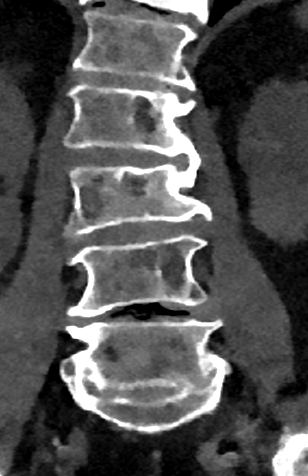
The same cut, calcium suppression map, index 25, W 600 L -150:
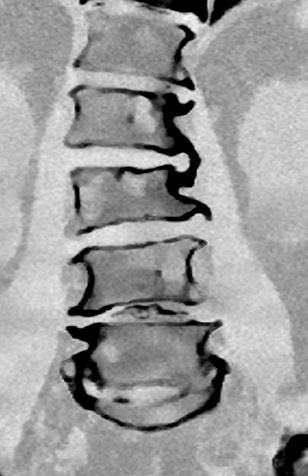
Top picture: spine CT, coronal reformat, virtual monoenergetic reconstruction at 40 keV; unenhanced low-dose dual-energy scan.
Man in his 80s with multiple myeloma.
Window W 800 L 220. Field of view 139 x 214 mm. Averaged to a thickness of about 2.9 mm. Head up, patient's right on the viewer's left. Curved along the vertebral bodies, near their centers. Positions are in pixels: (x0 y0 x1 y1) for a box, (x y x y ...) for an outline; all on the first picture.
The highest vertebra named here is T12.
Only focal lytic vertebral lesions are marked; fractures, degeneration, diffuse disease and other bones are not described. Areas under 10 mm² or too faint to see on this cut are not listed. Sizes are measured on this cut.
Levels shown: T12 to L5.
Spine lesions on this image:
Focal osteolytic lesion, 1.6 x 0.9 cm, at (134 99 155 132). 1.5 x 0.7 cm focal osteolytic lesion, at (81 187 95 218). Focal osteolytic lesion, 1.2 x 0.9 cm, at (124 173 146 196). 2.0 x 1.1 cm focal osteolytic lesion, at (161 246 185 290). Focal osteolytic lesion, 0.6 x 0.5 cm, at (190 287 200 297). Focal osteolytic lesion, 0.6 x 0.5 cm, at (64 363 74 374). Focal osteolytic lesion, 0.8 x 0.5 cm, at (103 347 117 361).
Total: seven focal osteolytic lesions. The largest measures 2.0 x 1.1 cm.